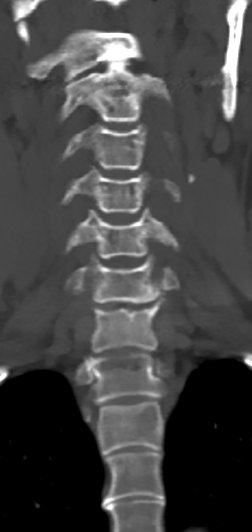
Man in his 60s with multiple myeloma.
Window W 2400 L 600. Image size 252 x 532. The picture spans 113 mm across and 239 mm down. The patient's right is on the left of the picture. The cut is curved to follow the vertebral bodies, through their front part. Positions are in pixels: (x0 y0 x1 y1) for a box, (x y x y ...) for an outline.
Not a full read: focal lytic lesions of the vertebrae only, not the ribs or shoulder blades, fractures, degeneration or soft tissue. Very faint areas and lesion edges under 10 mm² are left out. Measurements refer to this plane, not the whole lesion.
Spine CT, coronal reformat, virtual monoenergetic reconstruction at 40 keV; low-dose technique without contrast.
Vertebrae in view: C1 to T4.
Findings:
0.9 x 0.7 cm lytic lesion, at (112 80 129 96). Lytic lesion, 0.8 x 0.5 cm, at (108 230 118 246). 1.7 x 0.6 cm lytic lesion, at (101 358 139 370).
In all, three lytic lesions on this image. Largest: 1.7 x 0.6 cm.